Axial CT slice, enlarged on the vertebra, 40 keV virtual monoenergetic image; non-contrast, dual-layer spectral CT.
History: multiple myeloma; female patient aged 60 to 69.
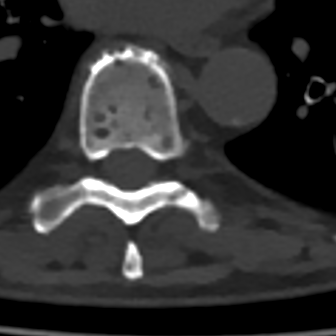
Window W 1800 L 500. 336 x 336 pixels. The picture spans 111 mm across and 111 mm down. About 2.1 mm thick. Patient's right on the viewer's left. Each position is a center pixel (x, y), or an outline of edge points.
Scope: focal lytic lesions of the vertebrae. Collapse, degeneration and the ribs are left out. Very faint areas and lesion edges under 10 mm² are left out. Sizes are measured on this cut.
Thoracic spine.
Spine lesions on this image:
4 x 3 mm lytic lesion, at center (99, 116). Lytic lesion, 5 x 3 mm, at center (100, 133). 5 x 3 mm lytic lesion, at center (102, 89).
In all, three lytic lesions on this image.